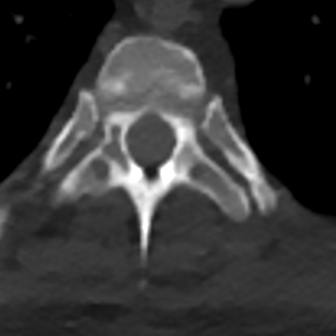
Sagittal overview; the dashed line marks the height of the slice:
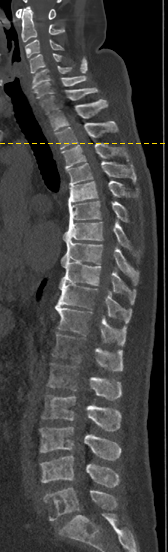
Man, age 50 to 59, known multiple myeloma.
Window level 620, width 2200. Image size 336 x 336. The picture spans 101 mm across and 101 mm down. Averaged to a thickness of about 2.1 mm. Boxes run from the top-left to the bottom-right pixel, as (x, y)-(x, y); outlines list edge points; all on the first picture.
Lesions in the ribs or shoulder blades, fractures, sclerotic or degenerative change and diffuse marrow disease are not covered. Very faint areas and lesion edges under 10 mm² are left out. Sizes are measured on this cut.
Top picture: axial CT of the spine, zoomed in, 40 keV virtual monoenergetic image; non-contrast, dual-layer spectral CT.
Levels in the slice: T2 and T3.
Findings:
5 x 4 mm focal lytic lesion, at (92, 161)-(107, 176).
Summary: one focal lytic lesion.